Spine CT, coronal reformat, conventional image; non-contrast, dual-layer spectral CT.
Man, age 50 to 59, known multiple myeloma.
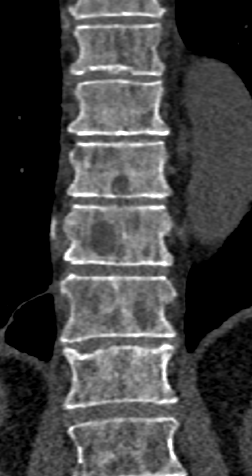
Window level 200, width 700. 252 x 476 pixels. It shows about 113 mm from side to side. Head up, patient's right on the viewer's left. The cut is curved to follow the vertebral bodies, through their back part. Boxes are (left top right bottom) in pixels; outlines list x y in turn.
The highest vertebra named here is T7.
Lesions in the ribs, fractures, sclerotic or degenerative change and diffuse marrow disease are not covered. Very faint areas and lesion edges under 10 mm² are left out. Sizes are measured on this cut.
The image shows T7 to L2.
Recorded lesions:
10 x 7 mm focal lytic lesion, in 2 parts (size of the first), (114 30 133 50) and (118 55 125 62).
8 x 2 mm focal lytic lesion, at (147 49 152 66).
5 x 4 mm focal lytic lesion, at (129 85 140 93).
8 x 6 mm focal lytic lesion, at (137 112 152 126).
7 x 4 mm focal lytic lesion, at (75 146 83 160).
6 x 4 mm focal lytic lesion, at (104 148 113 158).
10 x 9 mm focal lytic lesion, at (110 175 130 195).
18 x 15 mm focal lytic lesion, at (81 221 119 255).
6 x 5 mm focal lytic lesion, at (129 218 140 229).
9 x 6 mm focal lytic lesion, at (103 310 117 327).
15 x 9 mm focal lytic lesion, at (135 301 155 329).
Partly shown focal lytic lesion, at (108 455 136 475).
23 x 10 mm focal lytic lesion, at (147 422 169 471).